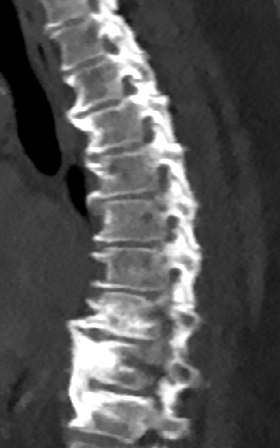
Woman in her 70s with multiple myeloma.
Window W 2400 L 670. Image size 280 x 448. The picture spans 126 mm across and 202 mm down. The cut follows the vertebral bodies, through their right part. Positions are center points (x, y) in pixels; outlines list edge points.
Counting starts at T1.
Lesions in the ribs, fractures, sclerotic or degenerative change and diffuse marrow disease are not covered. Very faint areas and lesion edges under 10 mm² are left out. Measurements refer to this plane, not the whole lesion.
Sagittal reconstruction of a spine CT, 40 keV virtual monoenergetic image; low-dose technique without contrast.
Levels shown: T1 to T10.
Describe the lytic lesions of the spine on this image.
Lytic lesion, 8 x 5 mm, at center (89, 35).
Lytic lesion, 11 x 7 mm, at center (92, 78).
Lytic lesion, 10 x 5 mm, at center (119, 171).
Lytic lesion, 5 x 4 mm, at center (146, 217).